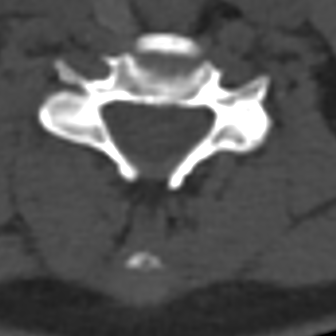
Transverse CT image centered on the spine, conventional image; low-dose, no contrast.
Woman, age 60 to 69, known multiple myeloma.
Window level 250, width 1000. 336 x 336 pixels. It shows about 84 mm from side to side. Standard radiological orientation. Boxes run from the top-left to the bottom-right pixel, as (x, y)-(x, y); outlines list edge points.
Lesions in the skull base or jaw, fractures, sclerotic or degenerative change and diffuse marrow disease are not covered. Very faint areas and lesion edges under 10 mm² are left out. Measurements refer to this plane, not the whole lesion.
Cervical spine.
The slice cuts parts of C5 and C6.
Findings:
No lytic lesion is recorded on this cut.